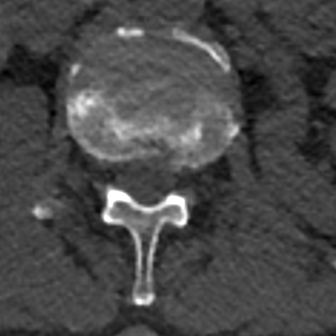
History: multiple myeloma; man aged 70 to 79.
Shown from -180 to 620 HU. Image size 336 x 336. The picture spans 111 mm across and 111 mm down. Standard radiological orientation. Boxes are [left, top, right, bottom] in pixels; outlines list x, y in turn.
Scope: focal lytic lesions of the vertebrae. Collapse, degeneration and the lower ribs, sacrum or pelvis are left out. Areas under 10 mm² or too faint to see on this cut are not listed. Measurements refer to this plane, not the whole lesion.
Transverse CT image centered on the spine, conventional image; low-dose, no contrast.
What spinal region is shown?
Lumbar spine.
Level: L1.
Vertebra: [36, 31, 237, 304].
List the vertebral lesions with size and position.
No focal lytic lesion is marked on this image.